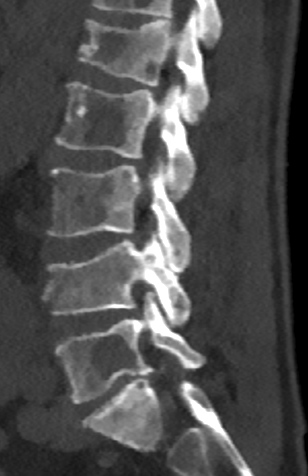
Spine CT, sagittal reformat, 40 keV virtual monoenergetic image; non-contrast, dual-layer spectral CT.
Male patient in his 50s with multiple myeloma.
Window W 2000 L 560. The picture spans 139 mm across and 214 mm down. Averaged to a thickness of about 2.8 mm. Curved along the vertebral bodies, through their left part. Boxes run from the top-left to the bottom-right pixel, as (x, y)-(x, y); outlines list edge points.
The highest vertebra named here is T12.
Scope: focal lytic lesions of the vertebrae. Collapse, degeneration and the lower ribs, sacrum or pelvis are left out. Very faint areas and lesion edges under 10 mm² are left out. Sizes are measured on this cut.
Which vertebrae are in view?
Levels shown: T12 to L5.
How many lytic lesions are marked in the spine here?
Eight lytic lesions.
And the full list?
- Partly shown lytic lesion, at (134, 0)-(152, 7).
- 18 x 13 mm lytic lesion, at (93, 31)-(127, 64).
- 7 x 5 mm lytic lesion, at (146, 62)-(156, 76).
- 28 x 19 mm lytic lesion, outline (89, 93) (123, 99) (125, 141) (119, 146) (88, 145) (83, 141).
- 10 x 8 mm lytic lesion, at (52, 173)-(69, 192).
- 8 x 6 mm lytic lesion, in 2 parts (size of the first), (100, 176)-(113, 193) and (75, 194)-(84, 206).
- 7 x 3 mm lytic lesion, at (54, 284)-(61, 297).
- 23 x 19 mm lytic lesion, outline (110, 335) (119, 335) (123, 338) (127, 347) (135, 354) (138, 367) (136, 369) (121, 367) (108, 378) (103, 379) (101, 372) (91, 362) (91, 348) (102, 341) (104, 337).